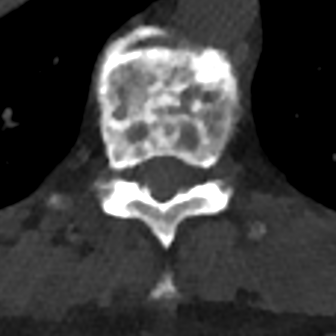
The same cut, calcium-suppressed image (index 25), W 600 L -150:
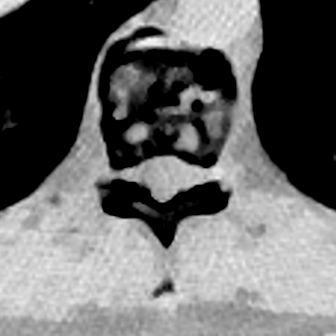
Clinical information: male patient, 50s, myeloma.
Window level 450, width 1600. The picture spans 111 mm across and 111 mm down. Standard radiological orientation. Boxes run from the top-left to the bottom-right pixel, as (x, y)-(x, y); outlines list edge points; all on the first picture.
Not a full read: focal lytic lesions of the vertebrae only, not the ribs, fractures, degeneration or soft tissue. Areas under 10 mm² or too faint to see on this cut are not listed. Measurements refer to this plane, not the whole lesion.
First image: transverse CT image centered on the spine, virtual monoenergetic reconstruction at 40 keV; non-contrast, dual-layer spectral CT.
The slice lies in the thoracic spine.
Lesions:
| Finding | Size | Location |
|---|---|---|
| osteolytic lesion | 10 mm | (112, 88)-(126, 119) |
| osteolytic lesion | 8 mm | (125, 125)-(147, 142) |
| osteolytic lesion | 8 mm | outline (186, 126) (193, 127) (197, 134) (197, 145) (193, 149) (187, 149) (177, 143) |
| osteolytic lesion | 9 mm | in 2 parts (size of the first), (178, 88)-(197, 113) and (204, 91)-(218, 102) |